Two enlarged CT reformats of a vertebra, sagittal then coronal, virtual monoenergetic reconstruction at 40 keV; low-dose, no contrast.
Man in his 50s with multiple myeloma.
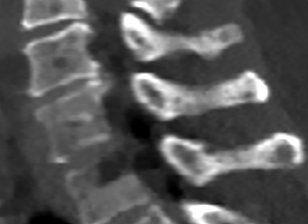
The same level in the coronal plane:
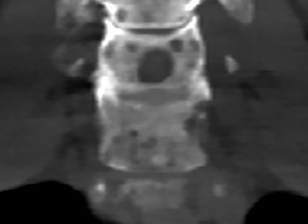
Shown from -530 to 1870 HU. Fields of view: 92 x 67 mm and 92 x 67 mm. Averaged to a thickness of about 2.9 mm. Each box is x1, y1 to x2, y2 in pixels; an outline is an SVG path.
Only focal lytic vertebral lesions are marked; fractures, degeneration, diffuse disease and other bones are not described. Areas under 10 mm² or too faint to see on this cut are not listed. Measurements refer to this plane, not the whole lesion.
The pictures show the cervical and thoracic spine.
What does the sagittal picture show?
7 mm lytic lesion, at x1=56 y1=133 x2=75 y2=154. 12 mm lytic lesion, at x1=98 y1=151 x2=127 y2=186.
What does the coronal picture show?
12 mm lytic lesion, at x1=137 y1=49 x2=172 y2=83. Lytic lesion, 10 mm, outline M151 137L156 142L152 147L138 148L134 157L141 160L134 163L128 156L131 144L145 142Z. 7 mm lytic lesion, at x1=184 y1=115 x2=198 y2=138.
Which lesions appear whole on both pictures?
Sagittal x1=56 y1=133 x2=75 y2=154 matches coronal x1=128 y1=137 x2=156 y2=163; AP 6 mm, transverse 8 mm, craniocaudal 8 mm.